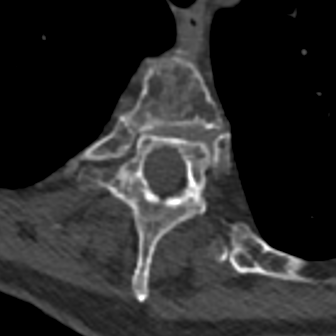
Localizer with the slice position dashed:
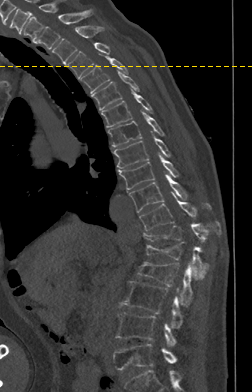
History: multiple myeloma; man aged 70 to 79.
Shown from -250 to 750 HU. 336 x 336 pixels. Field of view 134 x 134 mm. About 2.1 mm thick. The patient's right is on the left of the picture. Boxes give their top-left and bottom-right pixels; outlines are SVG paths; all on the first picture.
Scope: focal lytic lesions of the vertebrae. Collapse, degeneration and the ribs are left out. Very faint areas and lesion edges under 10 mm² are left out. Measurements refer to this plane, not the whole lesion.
First image: spine CT, axial close-up, conventional reconstruction; low-dose, no contrast.
Levels in the slice: T3 and T4.
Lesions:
11 x 6 mm focal osteolytic lesion, at x1=143 y1=77 x2=163 y2=102. 14 x 10 mm focal osteolytic lesion, in 2 parts (size of the first), outline M194 92H201L204 95L205 101L212 106L214 110L213 120H206L197 114L191 117L188 114L193 109L191 97Z and x1=174 y1=68 x2=187 y2=86.
In all, two focal osteolytic lesions on this image. Largest: 14 x 10 mm.